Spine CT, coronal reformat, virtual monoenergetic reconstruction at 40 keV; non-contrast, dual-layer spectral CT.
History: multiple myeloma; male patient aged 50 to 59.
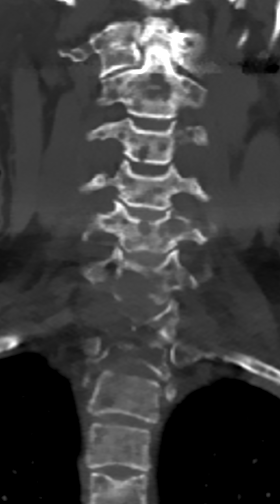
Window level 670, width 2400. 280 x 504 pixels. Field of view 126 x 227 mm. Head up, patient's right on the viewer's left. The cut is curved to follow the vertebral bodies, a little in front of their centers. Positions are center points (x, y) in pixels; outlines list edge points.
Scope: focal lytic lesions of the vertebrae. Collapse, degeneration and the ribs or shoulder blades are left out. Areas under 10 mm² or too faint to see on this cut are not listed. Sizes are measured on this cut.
The image shows C1 to T4.
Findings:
Lytic lesion, 4 x 3 mm, at center (111, 93). Lytic lesion, 15 x 12 mm, at center (154, 87). Lytic lesion, 6 x 4 mm, at center (143, 152). Lytic lesion, 9 x 4 mm, at center (127, 179). 6 x 5 mm lytic lesion, at center (144, 227). Lytic lesion, 15 x 8 mm, outline (169, 219) (181, 220) (183, 225) (177, 233) (166, 232) (164, 235) (168, 238) (168, 241) (165, 245) (161, 245) (163, 238) (159, 233) (160, 226). 72 x 44 mm lytic lesion, in 4 parts (size of the first), outline (171, 262) (176, 270) (170, 279) (177, 282) (161, 283) (169, 295) (148, 295) (154, 304) (166, 304) (165, 309) (148, 318) (131, 318) (132, 331) (142, 324) (161, 326) (156, 338) (142, 341) (150, 349) (163, 350) (161, 364) (155, 366) (138, 357) (100, 364) (94, 389) (86, 395) (90, 376) (74, 375) (71, 370) (79, 367) (71, 363) (87, 353) (86, 363) (97, 364) (108, 356) (112, 345) (101, 351) (101, 338) (92, 336) (84, 347) (59, 347) (58, 330) (78, 319) (78, 309) (94, 301) (124, 270) (165, 277) (170, 272) (164, 267), outline (131, 364) (145, 366) (154, 372) (160, 380) (141, 378) (137, 374) (114, 373) (114, 370) (118, 367), center (107, 402) and center (163, 402). 7 x 4 mm lytic lesion, at center (100, 435). Lytic lesion, partly shown, in 2 parts, center (133, 496) and center (101, 481).
Summary: nine lytic lesions.